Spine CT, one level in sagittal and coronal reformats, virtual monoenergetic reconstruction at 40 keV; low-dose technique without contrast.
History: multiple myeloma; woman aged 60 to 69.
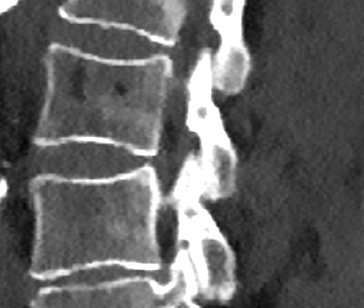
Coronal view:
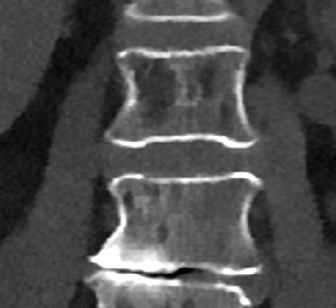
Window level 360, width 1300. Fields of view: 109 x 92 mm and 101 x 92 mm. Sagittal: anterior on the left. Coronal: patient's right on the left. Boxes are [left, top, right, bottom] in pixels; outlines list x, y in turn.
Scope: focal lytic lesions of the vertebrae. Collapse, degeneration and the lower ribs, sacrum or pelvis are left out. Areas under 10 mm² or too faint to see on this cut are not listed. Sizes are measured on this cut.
Region: lumbar spine.
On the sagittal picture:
Lytic lesion, 11 mm, at [66, 68, 87, 102].
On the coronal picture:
- Lytic lesion, 19 mm, at [137, 60, 175, 123].
- Lytic lesion, 10 mm, at [200, 66, 217, 99].
- Lytic lesion, 6 mm, at [124, 190, 134, 211].
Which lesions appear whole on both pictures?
Sagittal [66, 68, 87, 102] matches coronal [200, 66, 217, 99]; AP 6 mm, transverse 5 mm, craniocaudal 10 mm.